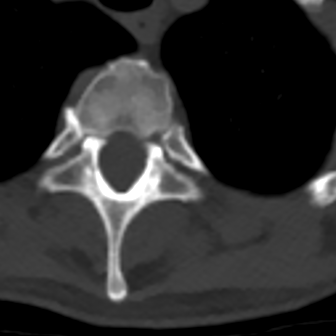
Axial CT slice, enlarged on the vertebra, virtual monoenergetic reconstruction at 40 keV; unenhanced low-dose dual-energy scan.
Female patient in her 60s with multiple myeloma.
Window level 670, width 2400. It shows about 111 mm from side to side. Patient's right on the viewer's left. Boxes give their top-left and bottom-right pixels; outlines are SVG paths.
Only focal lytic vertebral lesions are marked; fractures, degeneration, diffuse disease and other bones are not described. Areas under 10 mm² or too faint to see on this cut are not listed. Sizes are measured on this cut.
Region: thoracic spine.
The slice cuts parts of T2 and T3.
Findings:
No focal lytic lesion is marked on this image.